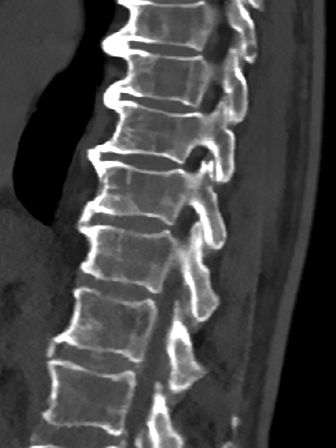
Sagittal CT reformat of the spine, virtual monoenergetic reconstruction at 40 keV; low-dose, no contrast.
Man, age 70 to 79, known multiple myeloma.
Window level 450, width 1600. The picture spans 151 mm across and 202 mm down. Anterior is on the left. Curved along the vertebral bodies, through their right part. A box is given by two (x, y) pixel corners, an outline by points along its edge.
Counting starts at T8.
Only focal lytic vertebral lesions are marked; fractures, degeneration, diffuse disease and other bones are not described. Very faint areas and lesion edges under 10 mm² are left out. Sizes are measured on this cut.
The image shows T8 to L2.
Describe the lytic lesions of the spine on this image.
10 by 6 mm lytic lesion, at (148, 11)-(160, 32).
8 by 6 mm lytic lesion, at (152, 136)-(166, 152).